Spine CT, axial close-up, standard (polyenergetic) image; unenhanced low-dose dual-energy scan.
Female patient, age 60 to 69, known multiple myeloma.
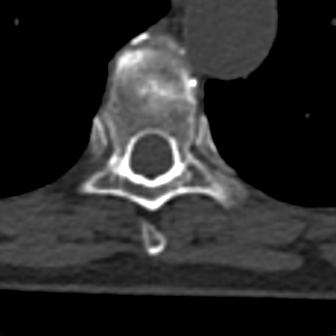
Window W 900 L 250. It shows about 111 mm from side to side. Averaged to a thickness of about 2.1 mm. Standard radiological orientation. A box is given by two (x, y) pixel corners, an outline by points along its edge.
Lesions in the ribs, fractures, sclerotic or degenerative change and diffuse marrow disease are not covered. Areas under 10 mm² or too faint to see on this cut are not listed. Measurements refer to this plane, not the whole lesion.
Thoracic spine.
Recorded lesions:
No lytic lesion is recorded on this cut.